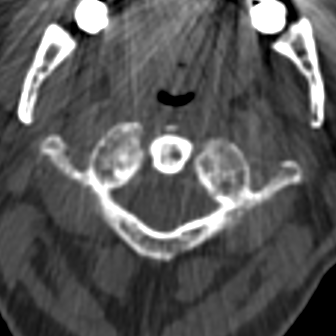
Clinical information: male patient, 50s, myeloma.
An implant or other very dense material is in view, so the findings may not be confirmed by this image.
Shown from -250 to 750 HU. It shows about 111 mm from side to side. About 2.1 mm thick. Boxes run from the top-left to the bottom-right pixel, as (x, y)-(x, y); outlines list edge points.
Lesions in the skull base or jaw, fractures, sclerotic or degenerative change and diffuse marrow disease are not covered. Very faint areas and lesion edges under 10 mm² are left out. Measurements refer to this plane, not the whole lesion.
Axial CT slice, enlarged on the vertebra, standard (polyenergetic) image; low-dose technique without contrast.
Levels in the slice: C1 and C2.
Vertebra: (39, 123)-(302, 261).
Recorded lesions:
No lytic lesion is recorded on this cut.